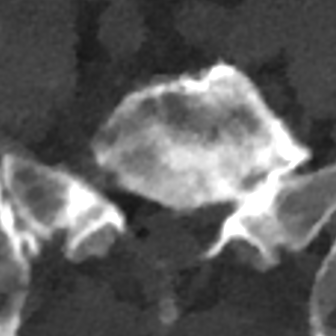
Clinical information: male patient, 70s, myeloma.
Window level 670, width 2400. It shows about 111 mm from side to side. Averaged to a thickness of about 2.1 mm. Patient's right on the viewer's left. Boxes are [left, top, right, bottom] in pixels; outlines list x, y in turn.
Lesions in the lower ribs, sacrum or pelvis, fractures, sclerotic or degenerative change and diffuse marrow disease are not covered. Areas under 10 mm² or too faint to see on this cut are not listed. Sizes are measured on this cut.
Axial CT of the spine, zoomed in, 40 keV virtual monoenergetic image; non-contrast, dual-layer spectral CT.
The slice lies in the lumbar spine.
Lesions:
- 0.5 x 0.4 cm osteolytic lesion, at [101, 131, 116, 143].
- 1.1 x 0.7 cm osteolytic lesion, at [165, 95, 187, 126].